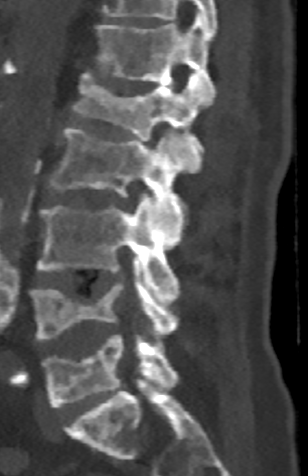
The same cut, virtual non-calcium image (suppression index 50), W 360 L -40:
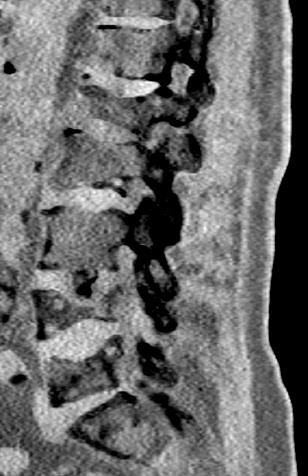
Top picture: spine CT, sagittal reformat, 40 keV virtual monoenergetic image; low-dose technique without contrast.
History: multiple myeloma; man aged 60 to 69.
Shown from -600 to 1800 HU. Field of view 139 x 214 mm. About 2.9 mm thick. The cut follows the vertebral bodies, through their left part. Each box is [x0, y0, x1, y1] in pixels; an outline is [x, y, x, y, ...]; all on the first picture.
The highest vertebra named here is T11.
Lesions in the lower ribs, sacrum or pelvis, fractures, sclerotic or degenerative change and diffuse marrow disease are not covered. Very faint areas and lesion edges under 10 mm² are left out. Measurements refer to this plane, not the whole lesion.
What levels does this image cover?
Levels shown: T11 to L5.
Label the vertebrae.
T11: [102, 0, 216, 37]
T12: [96, 14, 214, 105]
L1: [74, 72, 201, 172]
L2: [50, 130, 183, 247]
L3: [37, 194, 179, 304]
L4: [30, 258, 175, 338]
L5: [43, 336, 177, 406]
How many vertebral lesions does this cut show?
Three focal lytic lesions.
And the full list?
Focal lytic lesion, 25 mm, outline [56, 214, 82, 214, 92, 218, 101, 217, 99, 221, 101, 241, 94, 245, 90, 245, 87, 241, 82, 244, 74, 244, 68, 238, 62, 238, 59, 244, 52, 239, 52, 228, 54, 226, 52, 217].
Focal lytic lesion, 4 mm, at [54, 300, 62, 309].
Focal lytic lesion, 14 mm, at [56, 364, 83, 383].